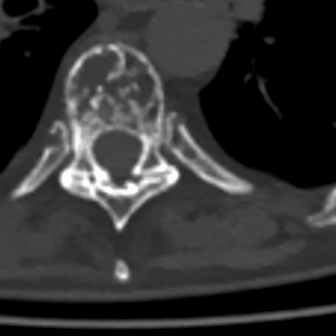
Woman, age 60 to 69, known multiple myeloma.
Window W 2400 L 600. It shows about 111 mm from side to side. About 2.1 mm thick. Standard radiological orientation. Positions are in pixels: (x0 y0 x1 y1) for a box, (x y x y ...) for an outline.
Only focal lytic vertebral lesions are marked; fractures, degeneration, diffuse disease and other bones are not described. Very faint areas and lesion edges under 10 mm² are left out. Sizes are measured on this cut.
Spine CT, axial close-up, monoenergetic 40 keV image; non-contrast, dual-layer spectral CT.
The slice lies in the thoracic spine.
The vertebra's cross-section is at (63 44 174 181).
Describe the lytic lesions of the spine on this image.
28 mm lytic lesion, seen as 2 separate areas, of which the first was measured, outline (109 53 115 54 115 60 112 69 106 74 107 80 131 77 136 73 135 67 129 69 125 65 125 55 129 53 145 66 145 72 153 80 151 95 141 105 128 95 131 90 140 89 135 82 120 88 118 98 111 96 102 85 97 85 89 98 88 108 79 116 78 107 90 91 84 86 76 93 78 84 75 78 91 56 105 56) and (99 102 112 123).
Total: one lytic lesion.